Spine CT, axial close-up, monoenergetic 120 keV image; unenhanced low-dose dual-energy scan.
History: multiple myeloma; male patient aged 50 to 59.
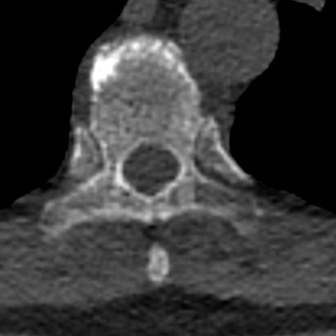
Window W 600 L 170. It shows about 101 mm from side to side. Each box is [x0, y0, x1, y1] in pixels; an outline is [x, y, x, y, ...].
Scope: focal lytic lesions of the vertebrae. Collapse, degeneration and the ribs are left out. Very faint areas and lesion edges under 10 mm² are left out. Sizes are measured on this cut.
Region: thoracic spine.
Levels in the slice: T5 and T6.
T6 lies at [38, 41, 262, 236].
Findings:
No lytic lesion was outlined on this cut.